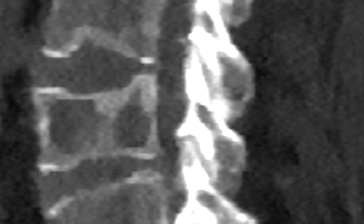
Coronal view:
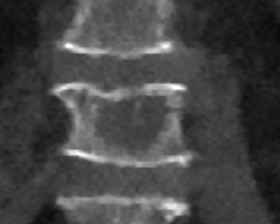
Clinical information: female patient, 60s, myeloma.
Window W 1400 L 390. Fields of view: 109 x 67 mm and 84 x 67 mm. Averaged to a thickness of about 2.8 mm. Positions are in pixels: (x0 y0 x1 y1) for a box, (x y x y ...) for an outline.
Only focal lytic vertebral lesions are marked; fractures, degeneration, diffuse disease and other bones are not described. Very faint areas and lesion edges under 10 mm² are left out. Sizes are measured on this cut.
Two enlarged CT reformats of a vertebra, sagittal then coronal, monoenergetic 40 keV image; low-dose technique without contrast.
The pictures show the lumbar spine.
The pictures are centered on L3. Also in view: L1, L2 and L4.
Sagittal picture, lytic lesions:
Focal osteolytic lesion, 1.7 x 1.2 cm, outline (55 99 87 99 93 103 92 112 81 110 77 113 77 125 67 151 57 146 50 138 50 122 53 118 50 114 50 104).
Focal osteolytic lesion, 1.3 x 0.9 cm, outline (131 103 139 107 145 118 146 140 142 146 123 146 119 141 116 120 119 113).
Focal osteolytic lesion, partly visible, outline (128 188 134 190 125 206 131 214 131 223 121 223 120 209 112 216 111 223 75 223 79 202 87 202 95 209 105 211 109 208 110 196).
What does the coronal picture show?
- Focal osteolytic lesion, 2.4 x 1.6 cm, outline (136 96 163 96 172 112 167 114 166 124 153 142 144 149 129 150 99 135 98 122 104 108).
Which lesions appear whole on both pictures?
Sagittal (50 99 93 151) matches coronal (98 96 172 150); AP 13 mm, transverse 22 mm, craniocaudal 16 mm.